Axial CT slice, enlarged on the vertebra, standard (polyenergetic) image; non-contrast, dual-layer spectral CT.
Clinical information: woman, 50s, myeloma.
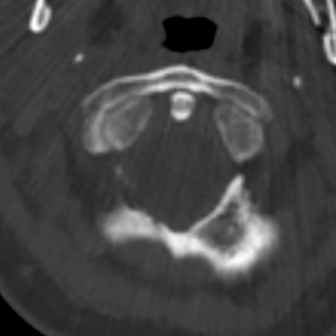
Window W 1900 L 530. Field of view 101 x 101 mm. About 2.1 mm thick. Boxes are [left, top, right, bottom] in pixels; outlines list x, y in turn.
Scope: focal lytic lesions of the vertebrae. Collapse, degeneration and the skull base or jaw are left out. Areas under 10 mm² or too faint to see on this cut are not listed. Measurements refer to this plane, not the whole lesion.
The slice cuts parts of C1 and C2.
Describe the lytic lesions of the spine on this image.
No focal lytic lesion is marked on this image.